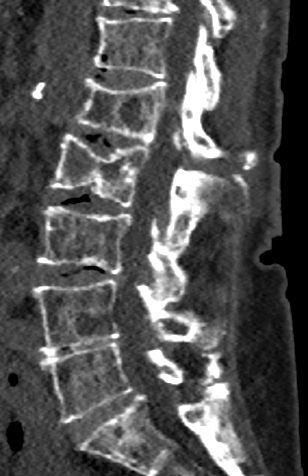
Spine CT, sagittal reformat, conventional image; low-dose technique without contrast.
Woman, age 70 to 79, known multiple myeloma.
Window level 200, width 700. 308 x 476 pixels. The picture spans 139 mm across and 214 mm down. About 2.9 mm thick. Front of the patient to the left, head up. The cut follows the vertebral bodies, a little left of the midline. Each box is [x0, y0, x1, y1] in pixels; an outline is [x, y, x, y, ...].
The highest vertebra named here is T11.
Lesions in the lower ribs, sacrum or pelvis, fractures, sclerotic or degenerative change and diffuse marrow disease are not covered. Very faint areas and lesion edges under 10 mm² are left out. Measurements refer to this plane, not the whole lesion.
Vertebrae in view: T11 to L5.
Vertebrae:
T11: [104, 0, 234, 35]; T12: [93, 17, 220, 109]; L1: [77, 74, 255, 168]; L2: [50, 135, 244, 250]; L3: [37, 206, 186, 304]; L4: [33, 281, 221, 354]; L5: [41, 343, 218, 421]
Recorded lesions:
- 16 x 10 mm focal lytic lesion, in 2 parts (size of the first), outline [133, 96, 137, 97, 140, 103, 140, 113, 138, 116, 144, 118, 144, 124, 138, 131, 131, 130, 122, 122, 122, 117, 119, 112, 122, 103] and outline [96, 92, 112, 96, 112, 103, 110, 106, 112, 117, 109, 123, 103, 118, 98, 122, 87, 117, 89, 111, 93, 108, 93, 99].
- 16 x 12 mm focal lytic lesion, in 3 parts (size of the first), outline [70, 143, 74, 143, 84, 150, 92, 160, 90, 169, 79, 178, 67, 175, 65, 163, 67, 161, 67, 152], outline [119, 159, 122, 159, 123, 161, 118, 167, 118, 177, 107, 179, 104, 176, 104, 172, 100, 169, 100, 166, 104, 163, 112, 163] and [130, 153, 141, 161].
- 20 x 8 mm focal lytic lesion, in 2 parts (size of the first), outline [61, 215, 68, 216, 68, 233, 62, 241, 58, 242, 60, 256, 57, 257, 50, 248, 50, 235, 56, 229, 52, 225, 52, 220, 60, 221] and outline [113, 221, 116, 223, 116, 228, 114, 230, 116, 234, 114, 240, 114, 253, 116, 258, 107, 258, 105, 254, 106, 233, 111, 228, 111, 222].
- 18 x 11 mm focal lytic lesion, in 3 parts (size of the first), outline [76, 311, 88, 314, 111, 315, 112, 329, 81, 336, 76, 329], outline [47, 291, 53, 291, 57, 295, 63, 295, 62, 301, 64, 304, 58, 311, 58, 324, 55, 330, 50, 330, 48, 325, 48, 311, 43, 300, 43, 296] and [104, 289, 110, 301].
- 11 x 6 mm focal lytic lesion, at [164, 319, 186, 333].
- 12 x 8 mm focal lytic lesion, in 2 parts (size of the first), outline [65, 360, 68, 360, 73, 367, 67, 383, 61, 384, 56, 373, 56, 367] and [65, 395, 70, 408].